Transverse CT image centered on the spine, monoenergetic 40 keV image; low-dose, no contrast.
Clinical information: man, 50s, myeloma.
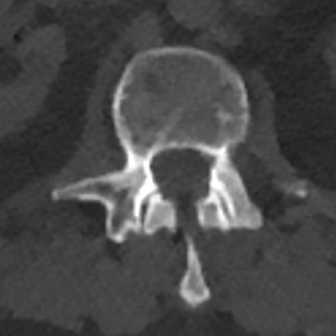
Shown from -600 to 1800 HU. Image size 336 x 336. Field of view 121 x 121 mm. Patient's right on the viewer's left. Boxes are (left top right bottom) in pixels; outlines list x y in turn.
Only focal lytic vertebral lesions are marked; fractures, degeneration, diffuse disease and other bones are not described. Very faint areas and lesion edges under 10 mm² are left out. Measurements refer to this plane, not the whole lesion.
The slice lies in the lumbar spine.
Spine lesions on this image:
- 9 by 5 mm focal osteolytic lesion, at (144 72 159 93).